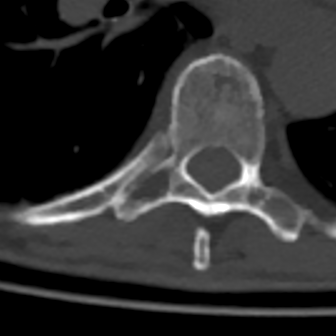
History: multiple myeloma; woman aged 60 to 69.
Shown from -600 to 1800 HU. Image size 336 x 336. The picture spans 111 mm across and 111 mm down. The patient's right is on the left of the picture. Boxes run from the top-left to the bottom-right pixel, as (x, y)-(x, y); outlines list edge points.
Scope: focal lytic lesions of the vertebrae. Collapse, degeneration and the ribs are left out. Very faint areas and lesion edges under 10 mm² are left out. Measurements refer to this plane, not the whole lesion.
Axial CT of the spine, zoomed in, monoenergetic 40 keV image; low-dose technique without contrast.
Thoracic spine.
Lesions:
8 x 5 mm lytic lesion, at (215, 74)-(236, 88).
In all, one lytic lesion on this image.